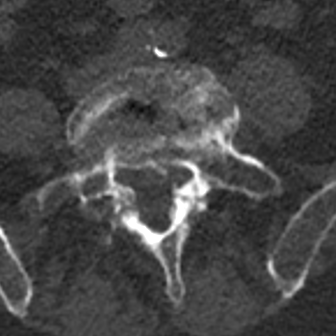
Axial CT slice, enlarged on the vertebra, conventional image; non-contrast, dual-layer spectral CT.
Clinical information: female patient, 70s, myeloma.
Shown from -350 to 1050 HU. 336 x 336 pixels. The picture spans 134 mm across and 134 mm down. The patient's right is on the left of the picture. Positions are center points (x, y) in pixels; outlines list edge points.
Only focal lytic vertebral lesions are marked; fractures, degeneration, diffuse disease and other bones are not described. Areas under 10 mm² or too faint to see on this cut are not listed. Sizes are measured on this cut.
Region: lumbar spine.
Findings:
7 mm focal lytic lesion, in 2 parts (size of the first), center (149, 155) and center (175, 152).
19 mm focal lytic lesion, at center (250, 175).